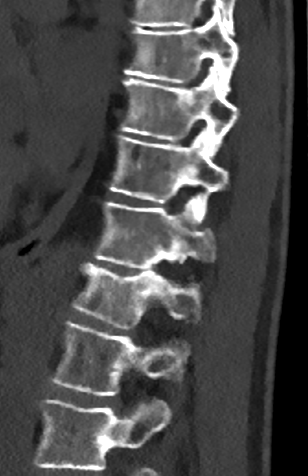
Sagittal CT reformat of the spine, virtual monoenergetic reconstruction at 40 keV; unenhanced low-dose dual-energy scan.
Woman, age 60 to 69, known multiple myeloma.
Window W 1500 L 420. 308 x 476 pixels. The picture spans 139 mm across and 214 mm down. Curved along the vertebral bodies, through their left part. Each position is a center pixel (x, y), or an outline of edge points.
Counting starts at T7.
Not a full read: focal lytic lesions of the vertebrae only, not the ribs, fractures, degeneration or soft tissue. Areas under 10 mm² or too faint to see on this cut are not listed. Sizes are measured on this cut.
Levels shown: T7 to L2.
Findings:
- 7 x 4 mm osteolytic lesion, at center (136, 152).
- 16 x 7 mm osteolytic lesion, at center (76, 360).